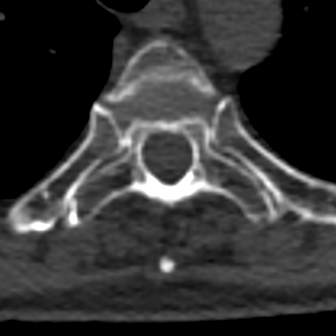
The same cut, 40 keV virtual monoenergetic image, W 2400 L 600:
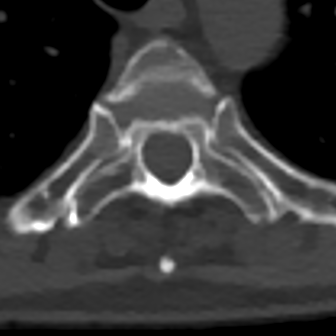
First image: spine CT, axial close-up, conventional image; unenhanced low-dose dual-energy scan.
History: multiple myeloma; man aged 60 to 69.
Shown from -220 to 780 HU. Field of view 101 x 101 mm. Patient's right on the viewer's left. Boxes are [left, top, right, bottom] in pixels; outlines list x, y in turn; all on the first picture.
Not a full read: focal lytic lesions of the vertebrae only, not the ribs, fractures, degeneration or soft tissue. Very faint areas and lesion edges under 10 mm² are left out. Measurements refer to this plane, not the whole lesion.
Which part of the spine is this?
Thoracic spine.
Levels in the slice: T4 and T5.
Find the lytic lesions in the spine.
No lytic lesion was outlined on this cut.